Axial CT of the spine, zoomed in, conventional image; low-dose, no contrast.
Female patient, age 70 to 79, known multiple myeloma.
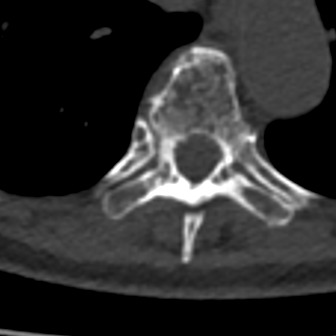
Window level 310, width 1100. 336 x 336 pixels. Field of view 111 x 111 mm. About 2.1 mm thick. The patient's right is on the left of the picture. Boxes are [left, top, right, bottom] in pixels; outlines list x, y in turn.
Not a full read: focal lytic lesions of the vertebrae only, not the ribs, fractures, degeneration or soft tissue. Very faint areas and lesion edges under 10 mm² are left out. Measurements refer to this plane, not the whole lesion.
Region: thoracic spine.
The slice cuts parts of T5 and T6.
Recorded lesions:
Focal lytic lesion, 14 mm, outline [195, 69, 201, 72, 202, 80, 190, 87, 190, 95, 184, 102, 184, 106, 178, 106, 173, 85, 188, 83]; mean about 30 HU. 6 mm focal lytic lesion, at [195, 104, 204, 119].
Summary: two focal lytic lesions. The largest measures 14 mm.